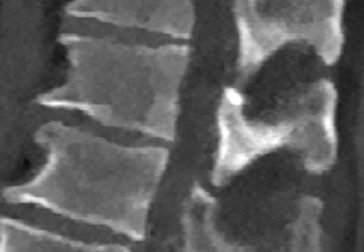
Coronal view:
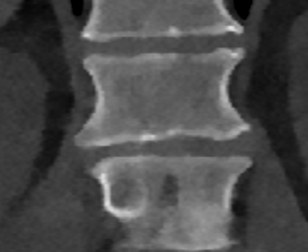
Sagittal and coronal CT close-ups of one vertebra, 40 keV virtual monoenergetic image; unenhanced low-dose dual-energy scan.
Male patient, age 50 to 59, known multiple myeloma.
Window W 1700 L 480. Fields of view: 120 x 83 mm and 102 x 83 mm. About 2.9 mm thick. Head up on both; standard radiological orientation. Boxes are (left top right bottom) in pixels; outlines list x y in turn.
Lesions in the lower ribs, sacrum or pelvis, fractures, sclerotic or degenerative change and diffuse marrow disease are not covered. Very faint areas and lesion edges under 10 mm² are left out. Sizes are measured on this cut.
Thoracic and lumbar spine.
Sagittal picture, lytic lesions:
No lytic lesion is recorded on this cut.
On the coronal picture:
No lytic lesion was outlined on this cut.